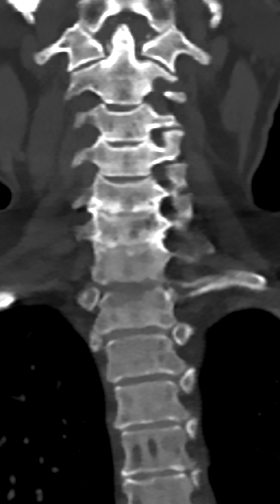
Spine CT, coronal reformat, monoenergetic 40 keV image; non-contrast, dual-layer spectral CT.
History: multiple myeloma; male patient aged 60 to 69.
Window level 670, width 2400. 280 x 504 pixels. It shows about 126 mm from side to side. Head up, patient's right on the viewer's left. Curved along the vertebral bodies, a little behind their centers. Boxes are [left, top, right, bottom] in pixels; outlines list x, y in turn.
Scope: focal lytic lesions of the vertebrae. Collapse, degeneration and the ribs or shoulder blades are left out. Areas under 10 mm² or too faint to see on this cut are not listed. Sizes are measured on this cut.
Levels shown: C1 to T5.
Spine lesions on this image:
0.5 x 0.4 cm lytic lesion, at [120, 91, 129, 99].
0.5 x 0.3 cm lytic lesion, at [139, 220, 149, 227].
1.0 x 0.4 cm lytic lesion, at [132, 445, 141, 466].
0.8 x 0.4 cm lytic lesion, at [148, 439, 157, 456].